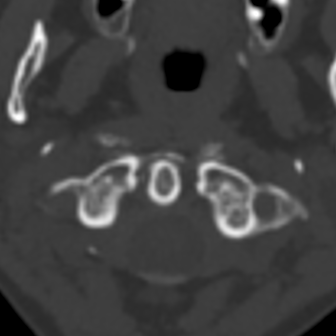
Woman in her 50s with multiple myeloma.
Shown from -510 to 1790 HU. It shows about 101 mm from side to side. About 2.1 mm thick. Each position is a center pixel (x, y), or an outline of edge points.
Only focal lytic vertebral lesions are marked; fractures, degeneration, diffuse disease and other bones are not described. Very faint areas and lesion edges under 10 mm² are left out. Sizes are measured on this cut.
Spine CT, axial close-up, conventional reconstruction; low-dose technique without contrast.
Levels in the slice: C1 and C2.
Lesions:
No focal lytic lesion is marked on this image.